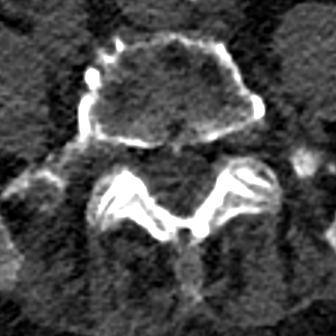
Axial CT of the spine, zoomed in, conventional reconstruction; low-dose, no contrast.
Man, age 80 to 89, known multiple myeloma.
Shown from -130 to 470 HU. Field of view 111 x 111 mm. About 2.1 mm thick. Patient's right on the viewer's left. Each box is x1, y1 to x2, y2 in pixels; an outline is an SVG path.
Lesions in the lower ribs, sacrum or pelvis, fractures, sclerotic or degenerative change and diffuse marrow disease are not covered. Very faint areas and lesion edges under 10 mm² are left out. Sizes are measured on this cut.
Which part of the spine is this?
Lumbar spine.
The vertebra's cross-section is at x1=40 y1=33 x2=269 y2=295.
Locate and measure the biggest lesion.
Osteolytic lesion, 1.1 x 0.7 cm, seen as 2 separate areas, of which the first was measured, x1=158 y1=45 x2=189 y2=67 and x1=196 y1=57 x2=222 y2=85; mean about -40 HU.
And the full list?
Osteolytic lesion, 0.7 x 0.6 cm, at x1=109 y1=83 x2=127 y2=102.
Osteolytic lesion, 1.1 x 0.7 cm, seen as 2 separate areas, of which the first was measured, x1=158 y1=45 x2=189 y2=67 and x1=196 y1=57 x2=222 y2=85; mean about -40 HU.
Osteolytic lesion, 0.6 x 0.5 cm, at x1=167 y1=119 x2=183 y2=136.